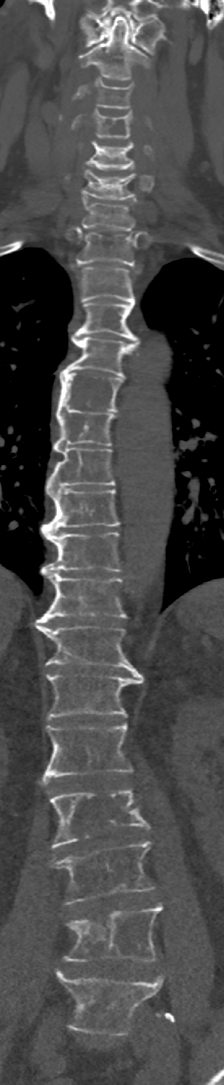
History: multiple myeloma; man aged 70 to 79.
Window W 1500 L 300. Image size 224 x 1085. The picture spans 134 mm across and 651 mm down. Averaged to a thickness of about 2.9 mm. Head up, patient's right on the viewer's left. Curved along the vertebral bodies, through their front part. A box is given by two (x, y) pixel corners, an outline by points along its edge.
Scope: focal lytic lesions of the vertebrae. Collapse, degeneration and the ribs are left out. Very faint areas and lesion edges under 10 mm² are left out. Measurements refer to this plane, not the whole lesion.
Coronal reconstruction of a spine CT, standard (polyenergetic) image; unenhanced low-dose dual-energy scan.
Levels shown: C1 to L5.
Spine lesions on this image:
- Focal lytic lesion, 14 mm, at (100, 52)-(122, 65).
- Focal lytic lesion, 4 mm, at (119, 90)-(124, 96).
- Focal lytic lesion, 14 mm, at (106, 120)-(126, 134).
- Focal lytic lesion, 8 mm, at (106, 159)-(118, 163).
- Focal lytic lesion, 8 mm, at (101, 236)-(113, 248).
- Focal lytic lesion, 15 mm, at (101, 308)-(119, 330).
- Focal lytic lesion, 18 mm, at (98, 343)-(118, 370).
- Focal lytic lesion, 27 mm, outline (78, 375) (92, 375) (109, 382) (111, 386) (111, 398) (106, 406) (94, 404) (90, 399) (83, 404) (69, 402) (71, 399) (71, 387).
- Focal lytic lesion, 18 mm, at (67, 414)-(85, 441).
- Focal lytic lesion, 20 mm, at (60, 451)-(78, 480).
- Focal lytic lesion, 10 mm, seen as 2 separate areas, of which the first was measured, (81, 468)-(93, 480) and (97, 470)-(103, 475).
- Focal lytic lesion, 4 mm, at (93, 453)-(99, 459).
- Focal lytic lesion, 19 mm, outline (93, 496) (106, 498) (108, 501) (108, 505) (102, 510) (102, 512) (109, 512) (112, 518) (111, 522) (109, 522) (111, 520) (110, 519) (103, 517) (98, 518) (96, 516) (96, 508) (90, 505) (89, 503) (90, 499).
- Focal lytic lesion, 21 mm, at (80, 537)-(111, 567).
- Focal lytic lesion, 10 mm, at (60, 582)-(75, 593).
- Focal lytic lesion, 10 mm, at (63, 600)-(78, 611).
- Focal lytic lesion, 6 mm, at (111, 582)-(119, 590).
- Focal lytic lesion, 14 mm, at (88, 636)-(98, 659).
- Focal lytic lesion, 9 mm, at (100, 694)-(113, 703).
- Focal lytic lesion, 7 mm, at (62, 799)-(69, 809).
- Focal lytic lesion, 38 mm, outline (94, 796) (107, 796) (113, 799) (116, 796) (122, 797) (124, 802) (119, 808) (129, 815) (130, 821) (120, 822) (114, 818) (107, 819) (106, 824) (78, 837) (71, 832) (71, 820) (76, 807) (83, 798) (90, 799).
- Focal lytic lesion, 43 mm, outline (128, 848) (135, 851) (132, 861) (134, 866) (132, 868) (127, 867) (124, 870) (121, 880) (117, 882) (109, 874) (107, 880) (110, 888) (106, 892) (80, 897) (84, 885) (75, 877) (76, 867) (83, 865) (87, 869) (96, 871) (105, 869) (111, 874) (114, 872) (114, 866) (110, 862) (112, 851).
- Focal lytic lesion, 12 mm, at (86, 941)-(104, 957).
- Focal lytic lesion, 27 mm, outline (138, 914) (144, 914) (149, 919) (147, 925) (147, 942) (139, 942) (135, 951) (130, 954) (124, 954) (115, 941) (117, 927).
- Focal lytic lesion, 13 mm, at (88, 1000)-(108, 1012).
- Focal lytic lesion, 4 mm, at (137, 991)-(142, 997).